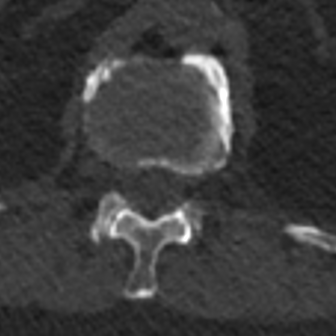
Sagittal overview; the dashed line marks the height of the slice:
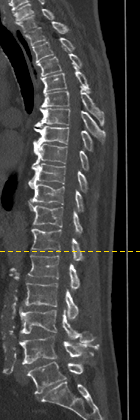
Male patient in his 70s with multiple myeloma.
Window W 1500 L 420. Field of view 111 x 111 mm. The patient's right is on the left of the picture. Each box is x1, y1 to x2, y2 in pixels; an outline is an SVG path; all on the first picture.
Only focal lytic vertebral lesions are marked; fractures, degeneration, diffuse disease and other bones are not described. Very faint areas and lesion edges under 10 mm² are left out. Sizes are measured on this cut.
First image: axial CT slice, enlarged on the vertebra, standard (polyenergetic) image; low-dose technique without contrast.
The slice cuts parts of T12 and L1.
The vertebra's cross-section is at x1=108 y1=55 x2=231 y2=297.
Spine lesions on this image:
No focal lytic lesion is marked on this image.